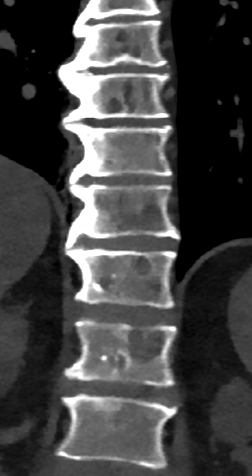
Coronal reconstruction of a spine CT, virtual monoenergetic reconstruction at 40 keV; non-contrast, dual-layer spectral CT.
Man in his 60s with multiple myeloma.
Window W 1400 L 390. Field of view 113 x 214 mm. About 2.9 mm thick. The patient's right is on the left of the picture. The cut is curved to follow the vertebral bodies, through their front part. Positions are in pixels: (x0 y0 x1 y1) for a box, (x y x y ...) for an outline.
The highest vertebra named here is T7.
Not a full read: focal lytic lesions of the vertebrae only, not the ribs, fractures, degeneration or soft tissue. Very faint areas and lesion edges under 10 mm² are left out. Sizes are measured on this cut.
Vertebrae in view: T7 to L2.
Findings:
Osteolytic lesion, 10 mm, in 2 parts (size of the first), (119 45 140 56) and (115 29 127 43). Osteolytic lesion, 16 mm, outline (124 82 129 82 131 84 131 96 129 100 133 103 134 109 133 111 121 109 115 112 109 112 109 102 112 98 116 98 121 102 126 100 124 97 126 92). 5 mm osteolytic lesion, at (100 279 110 288). Osteolytic lesion, 6 mm, at (134 257 145 266).
Summary: four osteolytic lesions. Largest: 16 mm.